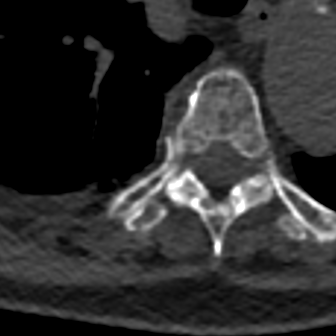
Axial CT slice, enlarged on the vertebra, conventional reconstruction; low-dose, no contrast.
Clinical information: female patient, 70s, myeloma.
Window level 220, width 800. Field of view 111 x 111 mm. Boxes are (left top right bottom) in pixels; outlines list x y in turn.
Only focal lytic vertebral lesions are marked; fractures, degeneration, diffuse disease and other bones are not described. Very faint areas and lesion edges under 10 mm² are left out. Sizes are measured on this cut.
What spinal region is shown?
Thoracic spine.
Vertebra: (171 69 269 255).
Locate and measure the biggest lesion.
- 12 by 7 mm focal lytic lesion, outline (246 106 252 109 251 112 225 133 221 129 218 114 225 111 233 116 236 111).